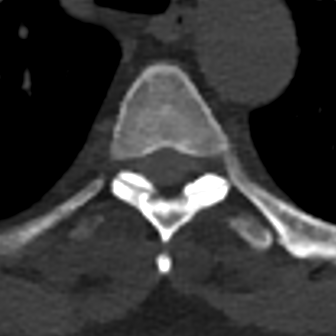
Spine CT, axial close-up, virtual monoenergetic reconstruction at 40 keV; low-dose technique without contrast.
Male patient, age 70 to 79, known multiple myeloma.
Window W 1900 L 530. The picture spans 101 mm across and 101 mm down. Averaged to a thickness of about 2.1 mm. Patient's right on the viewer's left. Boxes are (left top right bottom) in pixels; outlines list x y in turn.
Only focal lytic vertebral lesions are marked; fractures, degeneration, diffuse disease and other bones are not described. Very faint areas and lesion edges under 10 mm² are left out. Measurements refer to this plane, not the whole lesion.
The slice lies in the thoracic spine.
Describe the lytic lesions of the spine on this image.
No focal lytic lesion is marked on this image.